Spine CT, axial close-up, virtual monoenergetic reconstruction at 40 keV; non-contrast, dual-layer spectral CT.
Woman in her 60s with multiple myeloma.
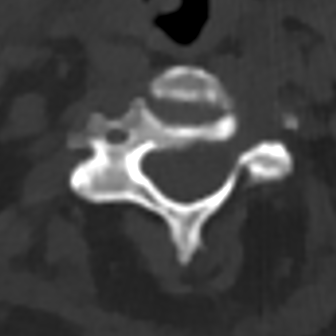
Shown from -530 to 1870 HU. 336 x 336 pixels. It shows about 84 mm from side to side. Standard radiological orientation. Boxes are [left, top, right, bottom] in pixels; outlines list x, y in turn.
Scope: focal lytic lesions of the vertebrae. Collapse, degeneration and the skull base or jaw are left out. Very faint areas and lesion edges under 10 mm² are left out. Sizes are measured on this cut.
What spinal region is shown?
The slice lies in the cervical spine.
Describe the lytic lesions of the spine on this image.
No lytic lesion is recorded on this cut.